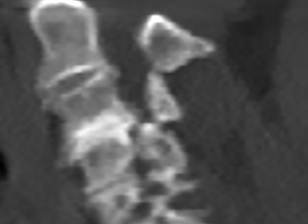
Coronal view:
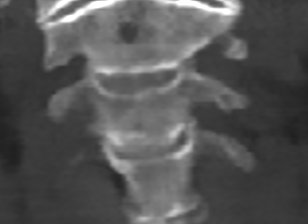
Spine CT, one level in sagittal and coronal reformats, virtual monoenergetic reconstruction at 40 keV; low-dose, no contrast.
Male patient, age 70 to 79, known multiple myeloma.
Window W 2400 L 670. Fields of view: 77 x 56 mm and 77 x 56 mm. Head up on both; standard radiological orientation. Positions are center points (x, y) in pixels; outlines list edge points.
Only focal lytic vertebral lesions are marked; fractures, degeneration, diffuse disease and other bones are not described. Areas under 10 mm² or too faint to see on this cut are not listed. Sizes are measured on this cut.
The pictures show the cervical spine.
Centered on C3. Neighbors in view: C1, C2, C4, C5 and C6.
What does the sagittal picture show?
No lytic lesion is recorded on this cut.
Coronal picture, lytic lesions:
- 6 mm lytic lesion, at center (127, 32).